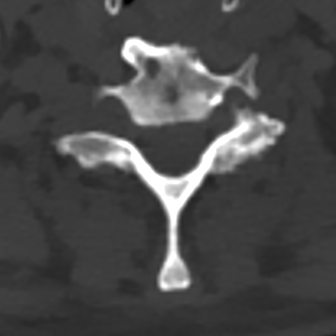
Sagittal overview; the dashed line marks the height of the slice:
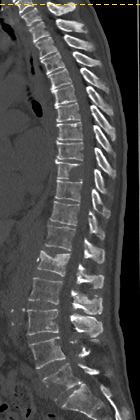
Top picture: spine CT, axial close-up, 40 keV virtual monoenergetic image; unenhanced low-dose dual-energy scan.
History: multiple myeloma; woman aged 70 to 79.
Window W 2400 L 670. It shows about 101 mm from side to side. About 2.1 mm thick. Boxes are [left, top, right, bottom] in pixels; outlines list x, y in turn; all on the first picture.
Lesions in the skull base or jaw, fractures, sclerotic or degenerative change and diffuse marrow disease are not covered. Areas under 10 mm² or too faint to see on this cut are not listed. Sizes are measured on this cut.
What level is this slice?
The slice cuts parts of C6 and C7.
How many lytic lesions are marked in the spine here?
Two focal lytic lesions.
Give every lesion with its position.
Focal lytic lesion, 0.6 x 0.4 cm, at [144, 60, 160, 77].
Focal lytic lesion, 0.5 x 0.4 cm, at [167, 86, 179, 103].